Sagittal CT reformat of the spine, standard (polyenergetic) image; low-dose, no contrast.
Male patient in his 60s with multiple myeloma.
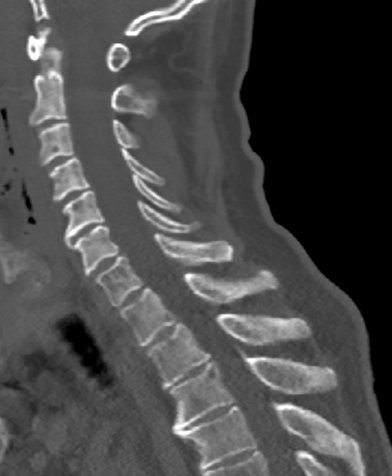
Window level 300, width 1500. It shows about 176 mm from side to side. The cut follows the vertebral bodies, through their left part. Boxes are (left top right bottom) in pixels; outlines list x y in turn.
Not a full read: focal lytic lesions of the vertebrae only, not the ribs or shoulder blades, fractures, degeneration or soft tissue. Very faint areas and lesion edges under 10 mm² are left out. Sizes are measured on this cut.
Vertebrae in view: C1 to T5.
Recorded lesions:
Focal lytic lesion, 9 mm, at (101 274 119 291). 4 mm focal lytic lesion, at (115 267 123 274). Focal lytic lesion, 6 mm, at (129 314 136 325). Focal lytic lesion, 6 mm, at (159 354 165 365). 9 mm focal lytic lesion, at (190 394 206 409). Partly visible focal lytic lesion, at (225 471 249 475). 6 mm focal lytic lesion, at (249 463 259 473).
Total: seven focal lytic lesions.